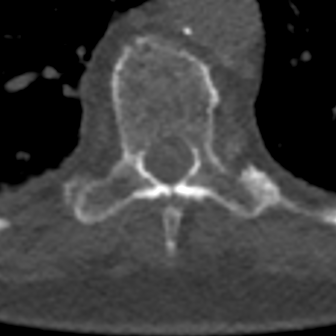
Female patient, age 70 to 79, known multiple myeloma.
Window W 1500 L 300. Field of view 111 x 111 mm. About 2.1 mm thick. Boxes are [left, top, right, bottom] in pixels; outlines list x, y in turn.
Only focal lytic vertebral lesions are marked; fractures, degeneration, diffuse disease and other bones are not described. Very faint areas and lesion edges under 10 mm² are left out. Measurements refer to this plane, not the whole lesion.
Axial CT slice, enlarged on the vertebra, standard (polyenergetic) image; low-dose, no contrast.
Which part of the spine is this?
Region: thoracic spine.
Levels in the slice: T8 and T9.
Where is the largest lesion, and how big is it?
- 24 x 7 mm focal lytic lesion, in 2 parts (size of the first), outline [144, 46, 150, 49, 139, 56, 144, 62, 144, 67, 138, 71, 136, 76, 144, 83, 144, 90, 133, 102, 131, 109, 135, 114, 131, 115, 128, 112, 127, 100, 122, 97, 125, 79, 130, 74, 127, 60, 135, 57] and [154, 67, 175, 80].